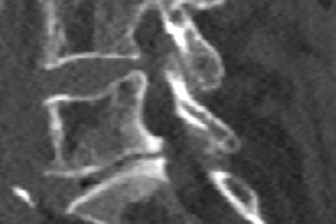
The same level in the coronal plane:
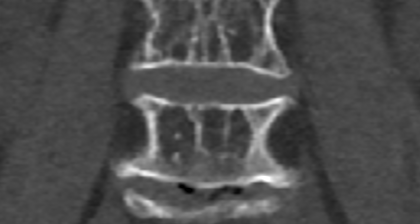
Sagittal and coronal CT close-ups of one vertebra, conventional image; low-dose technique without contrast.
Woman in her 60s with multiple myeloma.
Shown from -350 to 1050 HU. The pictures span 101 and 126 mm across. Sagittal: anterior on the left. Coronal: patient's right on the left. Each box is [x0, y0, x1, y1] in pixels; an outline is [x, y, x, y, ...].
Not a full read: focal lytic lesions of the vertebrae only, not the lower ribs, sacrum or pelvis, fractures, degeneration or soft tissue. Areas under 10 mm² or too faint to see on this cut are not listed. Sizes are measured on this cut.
Lumbar spine.
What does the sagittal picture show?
Partly shown focal osteolytic lesion, at [62, 0, 96, 51]; attenuation near -30 HU.
20 x 11 mm focal osteolytic lesion, outline [99, 100, 105, 100, 106, 104, 100, 113, 98, 124, 80, 135, 74, 153, 67, 154, 62, 109, 73, 102, 94, 105]; attenuation near -40 HU.
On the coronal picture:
Partly shown focal osteolytic lesion, in 5 parts, [222, 0, 262, 61], [156, 0, 194, 49], [208, 27, 220, 57], [172, 42, 187, 58] and [263, 55, 273, 67]; attenuation near -20 HU.
18 x 13 mm focal osteolytic lesion, in 2 parts (size of the first), [201, 108, 249, 152] and [159, 107, 194, 162]; attenuation near -30 HU.